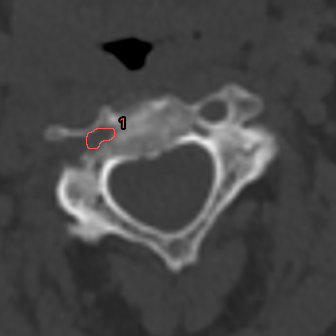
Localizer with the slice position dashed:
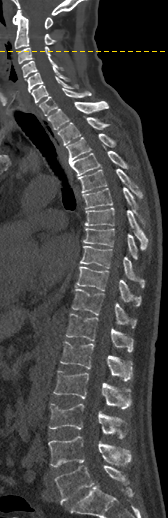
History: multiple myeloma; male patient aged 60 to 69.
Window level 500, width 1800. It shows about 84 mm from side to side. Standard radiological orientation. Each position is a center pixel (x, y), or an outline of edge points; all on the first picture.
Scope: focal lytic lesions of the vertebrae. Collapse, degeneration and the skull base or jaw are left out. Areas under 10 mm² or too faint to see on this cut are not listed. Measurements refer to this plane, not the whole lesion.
Top picture: spine CT, axial close-up, standard (polyenergetic) image; non-contrast, dual-layer spectral CT.
Level: C3.
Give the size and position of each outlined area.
1. Focal osteolytic lesion, 8 mm, at center (100, 138).